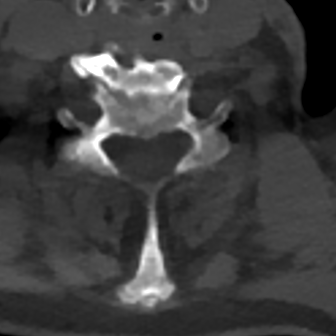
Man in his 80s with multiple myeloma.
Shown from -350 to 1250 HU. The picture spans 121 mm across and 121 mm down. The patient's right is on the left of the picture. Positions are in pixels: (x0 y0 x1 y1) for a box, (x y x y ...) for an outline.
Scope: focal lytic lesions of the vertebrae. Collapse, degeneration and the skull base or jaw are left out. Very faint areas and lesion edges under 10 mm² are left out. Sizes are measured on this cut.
Transverse CT image centered on the spine, virtual monoenergetic reconstruction at 40 keV; unenhanced low-dose dual-energy scan.
The slice lies in the cervical spine.
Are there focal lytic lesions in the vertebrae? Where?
No focal lytic lesion is marked on this image.